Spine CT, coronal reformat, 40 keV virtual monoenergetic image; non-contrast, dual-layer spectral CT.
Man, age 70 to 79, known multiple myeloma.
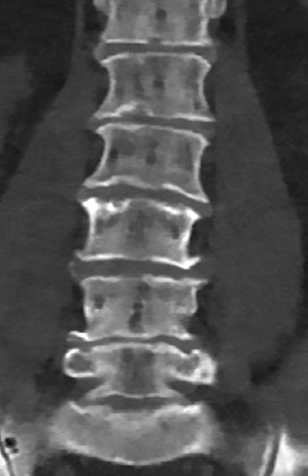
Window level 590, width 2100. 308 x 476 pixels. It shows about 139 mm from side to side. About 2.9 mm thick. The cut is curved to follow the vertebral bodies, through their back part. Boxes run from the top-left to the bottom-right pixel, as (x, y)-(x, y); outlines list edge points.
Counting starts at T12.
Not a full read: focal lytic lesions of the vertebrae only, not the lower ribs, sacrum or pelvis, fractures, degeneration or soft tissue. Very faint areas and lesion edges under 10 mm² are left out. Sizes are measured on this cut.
Vertebrae in view: T12 to L5.
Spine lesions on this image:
- 5 mm focal lytic lesion, at (116, 87)-(123, 97).
- 12 mm focal lytic lesion, at (132, 69)-(143, 95).
- 7 mm focal lytic lesion, at (109, 147)-(117, 162).
- 6 mm focal lytic lesion, in 2 parts (size of the first), (96, 220)-(102, 232) and (107, 217)-(115, 225).
- 13 mm focal lytic lesion, at (129, 304)-(143, 331).